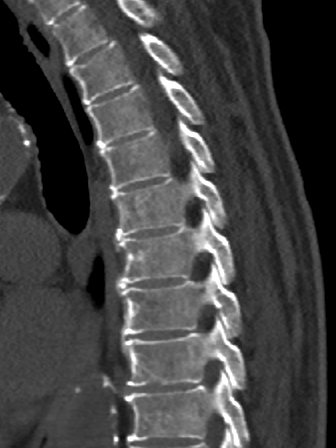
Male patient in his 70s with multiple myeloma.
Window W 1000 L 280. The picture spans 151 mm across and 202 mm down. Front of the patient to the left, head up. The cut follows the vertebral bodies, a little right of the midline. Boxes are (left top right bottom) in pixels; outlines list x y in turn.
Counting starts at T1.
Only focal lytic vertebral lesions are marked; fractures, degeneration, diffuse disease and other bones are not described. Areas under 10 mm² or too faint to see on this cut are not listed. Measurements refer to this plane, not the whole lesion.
Spine CT, sagittal reformat, conventional reconstruction; low-dose, no contrast.
The image shows T1 to T11.
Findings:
No lytic lesion is recorded on this cut.